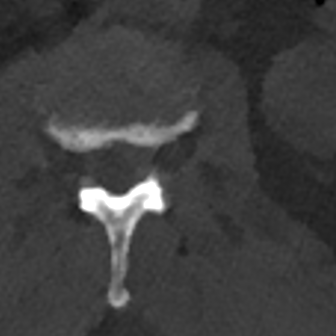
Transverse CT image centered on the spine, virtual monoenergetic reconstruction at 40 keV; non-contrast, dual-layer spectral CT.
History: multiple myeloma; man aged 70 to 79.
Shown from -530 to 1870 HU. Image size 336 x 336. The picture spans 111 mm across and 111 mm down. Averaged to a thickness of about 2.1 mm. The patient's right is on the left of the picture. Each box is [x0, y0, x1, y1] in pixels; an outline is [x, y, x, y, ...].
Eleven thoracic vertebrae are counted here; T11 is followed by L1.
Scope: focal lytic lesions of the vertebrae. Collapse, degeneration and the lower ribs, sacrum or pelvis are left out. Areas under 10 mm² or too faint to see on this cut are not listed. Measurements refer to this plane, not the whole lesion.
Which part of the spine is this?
Region: lumbar spine.
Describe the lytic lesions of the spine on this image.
No focal lytic lesion is marked on this image.